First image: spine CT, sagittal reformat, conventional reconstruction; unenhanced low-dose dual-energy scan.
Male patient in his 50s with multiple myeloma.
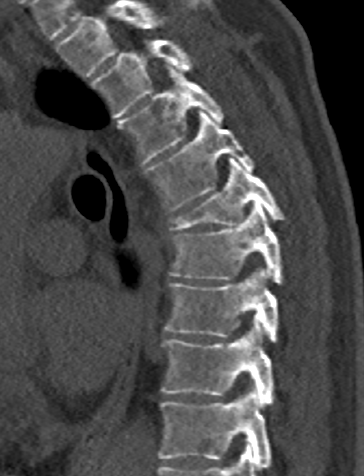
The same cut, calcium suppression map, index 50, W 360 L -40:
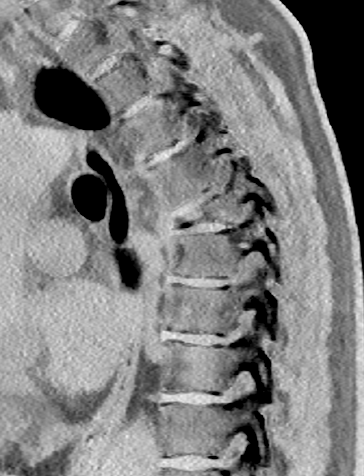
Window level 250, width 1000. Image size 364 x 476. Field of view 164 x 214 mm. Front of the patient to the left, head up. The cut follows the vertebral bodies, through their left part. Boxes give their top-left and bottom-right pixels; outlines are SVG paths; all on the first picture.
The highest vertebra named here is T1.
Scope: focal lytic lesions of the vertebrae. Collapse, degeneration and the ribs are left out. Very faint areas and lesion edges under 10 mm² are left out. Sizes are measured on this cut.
Levels shown: T1 to T11.
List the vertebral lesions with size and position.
Focal osteolytic lesion, 5 mm, at x1=87 y1=32 x2=96 y2=40. Focal osteolytic lesion, 14 mm, outline M113 72L118 73L123 88L131 93L126 99L116 101L115 90L102 84V81Z; about 90 HU inside. Focal osteolytic lesion, 6 mm, at x1=145 y1=137 x2=155 y2=147. 11 mm focal osteolytic lesion, at x1=150 y1=100 x2=163 y2=124; about 60 HU inside. 6 mm focal osteolytic lesion, at x1=171 y1=169 x2=184 y2=178. 12 mm focal osteolytic lesion, at x1=189 y1=348 x2=211 y2=366; about 90 HU inside. 8 mm focal osteolytic lesion, at x1=197 y1=439 x2=211 y2=452.
Total: seven focal osteolytic lesions. Largest: 14 mm.